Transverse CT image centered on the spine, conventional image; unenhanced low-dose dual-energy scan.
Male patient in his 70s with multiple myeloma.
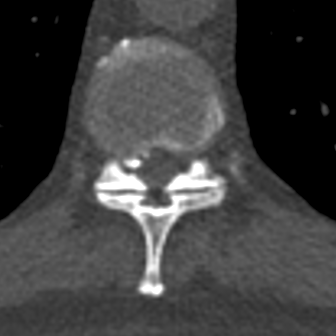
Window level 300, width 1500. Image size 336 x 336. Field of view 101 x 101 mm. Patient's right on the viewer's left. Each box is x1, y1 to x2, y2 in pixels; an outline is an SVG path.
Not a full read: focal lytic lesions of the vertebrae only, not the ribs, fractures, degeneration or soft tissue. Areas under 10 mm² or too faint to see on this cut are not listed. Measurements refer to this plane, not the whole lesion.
Thoracic spine.
The slice cuts parts of T10 and T11.
Recorded lesions:
No lytic lesion was outlined on this cut.